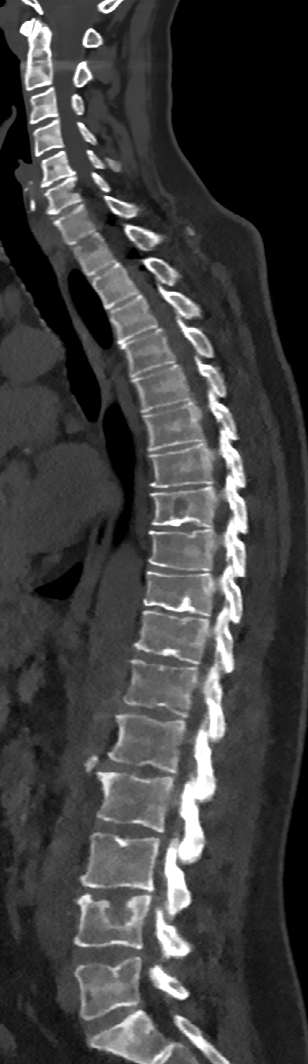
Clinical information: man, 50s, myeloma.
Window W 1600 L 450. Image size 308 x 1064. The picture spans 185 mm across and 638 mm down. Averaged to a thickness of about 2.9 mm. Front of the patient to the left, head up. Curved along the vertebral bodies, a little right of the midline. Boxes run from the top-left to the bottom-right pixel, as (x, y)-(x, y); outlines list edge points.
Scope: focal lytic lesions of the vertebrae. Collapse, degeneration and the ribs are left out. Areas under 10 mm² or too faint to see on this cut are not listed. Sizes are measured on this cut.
Spine CT, sagittal reformat, monoenergetic 40 keV image; low-dose technique without contrast.
Levels shown: C1 to L5.
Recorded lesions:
Focal lytic lesion, 9 x 3 mm, at (33, 54)-(46, 60). Focal lytic lesion, 12 x 9 mm, at (79, 236)-(97, 251). Focal lytic lesion, 12 x 8 mm, in 2 parts (size of the first), (174, 498)-(187, 516) and (162, 513)-(168, 519). 6 x 4 mm focal lytic lesion, at (86, 992)-(92, 1001).
Summary: four focal lytic lesions.